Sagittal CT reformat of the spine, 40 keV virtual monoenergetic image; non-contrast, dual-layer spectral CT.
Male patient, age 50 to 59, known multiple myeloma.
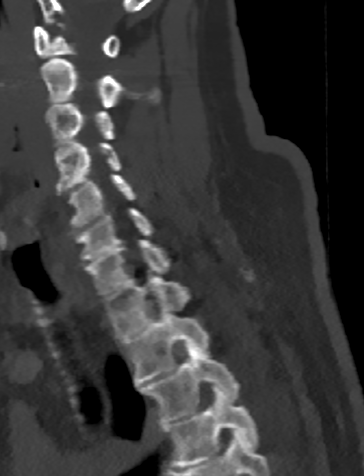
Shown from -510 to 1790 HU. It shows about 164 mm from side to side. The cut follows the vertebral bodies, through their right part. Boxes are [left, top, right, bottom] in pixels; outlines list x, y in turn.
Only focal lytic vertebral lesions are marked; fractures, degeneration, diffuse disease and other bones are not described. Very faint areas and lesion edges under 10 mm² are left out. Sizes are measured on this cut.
Levels shown: C1 to T5.
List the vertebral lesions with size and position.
| Finding | Size | Location |
|---|---|---|
| lytic lesion | 5 by 4 mm | [59, 115, 68, 124] |
| lytic lesion | 7 by 4 mm | [63, 154, 77, 163] |
| lytic lesion | 8 by 6 mm | [152, 340, 166, 358] |